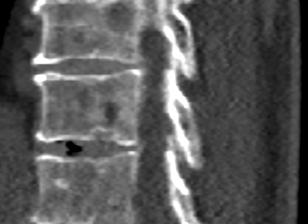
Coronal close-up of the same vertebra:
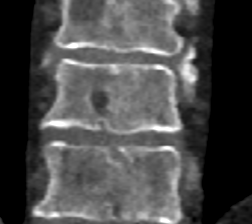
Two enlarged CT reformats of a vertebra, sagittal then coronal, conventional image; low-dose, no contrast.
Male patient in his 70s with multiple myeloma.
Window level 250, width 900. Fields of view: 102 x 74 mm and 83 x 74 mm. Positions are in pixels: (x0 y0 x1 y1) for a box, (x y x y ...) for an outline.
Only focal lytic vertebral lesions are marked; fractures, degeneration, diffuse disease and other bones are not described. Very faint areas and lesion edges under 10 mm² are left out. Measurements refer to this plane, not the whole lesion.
The pictures show the thoracic spine.
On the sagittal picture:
10 by 9 mm osteolytic lesion, at (105 2 133 30).
5 by 3 mm osteolytic lesion, at (76 91 86 106).
7 by 5 mm osteolytic lesion, at (104 101 118 121).
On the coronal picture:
- Partly shown osteolytic lesion, at (70 0 103 21).
- 8 by 5 mm osteolytic lesion, at (92 90 108 110).
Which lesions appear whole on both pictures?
The lesion at (104 101 118 121) (sagittal) is the one at (92 90 108 110) (coronal): 5 mm front to back, 5 mm side to side, 7 mm tall.